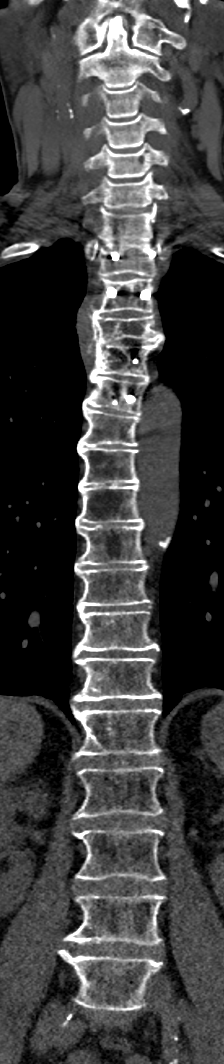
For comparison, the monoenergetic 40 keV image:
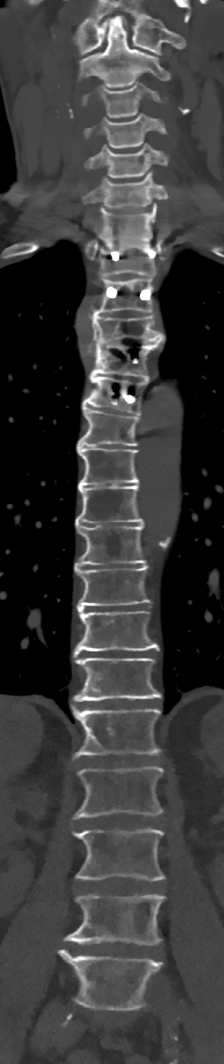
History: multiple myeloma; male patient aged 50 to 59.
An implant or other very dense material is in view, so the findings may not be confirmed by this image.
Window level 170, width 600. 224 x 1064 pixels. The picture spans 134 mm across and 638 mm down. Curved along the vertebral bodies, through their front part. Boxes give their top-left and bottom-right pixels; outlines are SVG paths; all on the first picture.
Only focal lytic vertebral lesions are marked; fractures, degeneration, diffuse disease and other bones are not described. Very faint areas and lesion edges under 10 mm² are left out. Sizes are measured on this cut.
First image: coronal CT reformat of the spine, conventional image; low-dose technique without contrast.
Levels shown: C1 to L5.
Levels:
C1: x1=75 y1=16 x2=185 y2=54
C2: x1=80 y1=17 x2=170 y2=87
C3: x1=83 y1=83 x2=160 y2=117
C4: x1=85 y1=114 x2=165 y2=146
C5: x1=85 y1=144 x2=168 y2=177
C6: x1=82 y1=172 x2=167 y2=208
C7: x1=99 y1=204 x2=157 y2=244
T1: x1=99 y1=243 x2=156 y2=276
T2: x1=96 y1=279 x2=152 y2=312
T3: x1=93 y1=315 x2=161 y2=343
T4: x1=92 y1=344 x2=155 y2=379
T5: x1=85 y1=376 x2=150 y2=413
T6: x1=80 y1=409 x2=137 y2=446
T7: x1=78 y1=449 x2=137 y2=485
T8: x1=77 y1=486 x2=141 y2=523
T9: x1=77 y1=526 x2=144 y2=564
T10: x1=78 y1=567 x2=148 y2=610
T11: x1=74 y1=611 x2=158 y2=654
T12: x1=73 y1=658 x2=160 y2=701
L1: x1=73 y1=710 x2=160 y2=757
L2: x1=74 y1=767 x2=163 y2=818
L3: x1=74 y1=830 x2=164 y2=880
L4: x1=64 y1=895 x2=164 y2=944
L5: x1=58 y1=950 x2=162 y2=1010
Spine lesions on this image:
Focal lytic lesion, 15 mm, at x1=100 y1=56 x2=124 y2=69. 6 mm focal lytic lesion, at x1=137 y1=156 x2=144 y2=163. 11 mm focal lytic lesion, at x1=108 y1=217 x2=119 y2=233. Focal lytic lesion, 6 mm, at x1=142 y1=262 x2=150 y2=269. Focal lytic lesion, 6 mm, at x1=106 y1=300 x2=113 y2=308. Focal lytic lesion, 13 mm, at x1=121 y1=322 x2=142 y2=335. 26 mm focal lytic lesion, at x1=88 y1=451 x2=124 y2=477. 24 mm focal lytic lesion, outline M106 489L115 491L119 490L123 493V499L118 506V509L121 510V512H116L114 515L110 514L105 519L98 518L88 509V500L92 495Z. Focal lytic lesion, 17 mm, seen as 2 separate areas, of which the first was measured, x1=103 y1=530 x2=120 y2=557 and x1=92 y1=537 x2=100 y2=544. Focal lytic lesion, 7 mm, at x1=100 y1=576 x2=110 y2=583. 7 mm focal lytic lesion, at x1=93 y1=617 x2=100 y2=626. Focal lytic lesion, 19 mm, seen as 2 separate areas, of which the first was measured, x1=92 y1=716 x2=108 y2=745 and x1=113 y1=721 x2=124 y2=734. 6 mm focal lytic lesion, at x1=142 y1=849 x2=150 y2=855. Focal lytic lesion, 8 mm, at x1=83 y1=928 x2=94 y2=937. 20 mm focal lytic lesion, at x1=134 y1=902 x2=150 y2=933.
In all, 15 focal lytic lesions on this image. Largest: 26 mm.